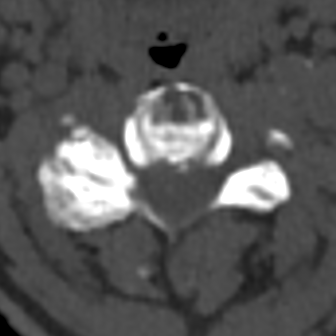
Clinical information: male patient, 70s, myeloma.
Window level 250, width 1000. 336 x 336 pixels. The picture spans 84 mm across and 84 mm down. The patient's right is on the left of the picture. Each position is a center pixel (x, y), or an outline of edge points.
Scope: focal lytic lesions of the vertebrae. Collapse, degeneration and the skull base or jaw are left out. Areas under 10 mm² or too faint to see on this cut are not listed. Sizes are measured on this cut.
Axial CT slice, enlarged on the vertebra, conventional reconstruction; unenhanced low-dose dual-energy scan.
The slice lies in the cervical spine.
The slice cuts parts of C3 and C4.
Lesions:
Osteolytic lesion, 9 x 5 mm, seen as 2 separate areas, of which the first was measured, center (175, 106) and center (196, 104).